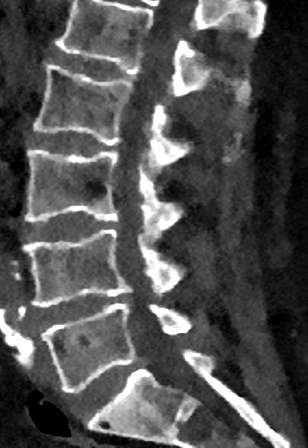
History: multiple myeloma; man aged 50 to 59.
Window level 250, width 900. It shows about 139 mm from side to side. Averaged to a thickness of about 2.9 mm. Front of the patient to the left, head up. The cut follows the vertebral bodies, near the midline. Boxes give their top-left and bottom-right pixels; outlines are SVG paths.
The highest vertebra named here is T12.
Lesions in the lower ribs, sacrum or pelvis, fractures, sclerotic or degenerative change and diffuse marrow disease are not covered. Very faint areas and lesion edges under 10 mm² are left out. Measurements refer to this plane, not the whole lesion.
Sagittal CT reformat of the spine, 40 keV virtual monoenergetic image; low-dose, no contrast.
Vertebrae in view: T12 to L5.
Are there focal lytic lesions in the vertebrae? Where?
- Osteolytic lesion, 1.0 x 0.9 cm, at x1=84 y1=14 x2=104 y2=34.
- Osteolytic lesion, 1.0 x 0.8 cm, at x1=86 y1=178 x2=106 y2=197.
- Osteolytic lesion, 1.4 x 0.8 cm, at x1=92 y1=260 x2=115 y2=285.
- Osteolytic lesion, 0.8 x 0.5 cm, at x1=54 y1=338 x2=65 y2=352.
- Osteolytic lesion, 0.5 x 0.3 cm, at x1=79 y1=336 x2=87 y2=345.
- Osteolytic lesion, 1.0 x 0.8 cm, at x1=110 y1=332 x2=128 y2=352.